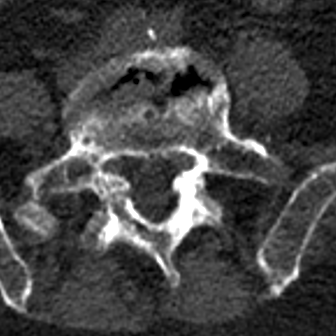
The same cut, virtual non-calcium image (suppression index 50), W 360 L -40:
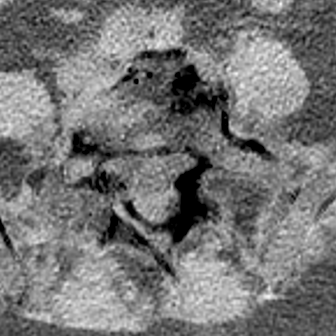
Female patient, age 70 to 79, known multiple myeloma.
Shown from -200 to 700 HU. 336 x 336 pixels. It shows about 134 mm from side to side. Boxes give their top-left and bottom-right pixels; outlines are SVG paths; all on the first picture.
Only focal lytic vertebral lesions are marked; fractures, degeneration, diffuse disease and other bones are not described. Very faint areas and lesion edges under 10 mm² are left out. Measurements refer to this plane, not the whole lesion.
Top picture: axial CT of the spine, zoomed in, conventional image; low-dose technique without contrast.
The slice lies in the lumbar spine.
The vertebra's cross-section is at x1=27 y1=84 x2=286 y2=282.
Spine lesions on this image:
| Finding | Size | Location |
|---|---|---|
| lytic lesion | 1.1 x 0.5 cm | seen as 2 separate areas, of which the first was measured, x1=147 y1=136 x2=173 y2=147 and x1=134 y1=135 x2=144 y2=145 |
| lytic lesion | 1.9 x 0.9 cm | x1=220 y1=147 x2=265 y2=172 |